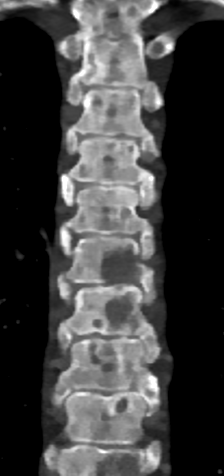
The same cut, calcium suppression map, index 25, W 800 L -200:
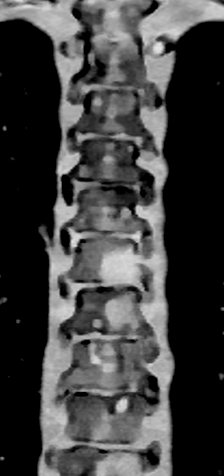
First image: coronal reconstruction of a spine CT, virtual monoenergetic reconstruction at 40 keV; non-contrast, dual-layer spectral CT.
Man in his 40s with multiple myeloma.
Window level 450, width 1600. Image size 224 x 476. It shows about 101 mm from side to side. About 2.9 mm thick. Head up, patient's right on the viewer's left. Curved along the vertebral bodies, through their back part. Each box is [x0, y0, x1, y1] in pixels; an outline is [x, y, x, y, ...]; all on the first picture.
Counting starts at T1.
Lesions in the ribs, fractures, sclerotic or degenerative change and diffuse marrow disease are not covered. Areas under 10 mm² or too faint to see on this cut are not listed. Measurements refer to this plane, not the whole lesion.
The image shows T1 to T10.
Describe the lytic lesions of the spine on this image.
| Label | Size on this cut | Position |
|---|---|---|
| focal lytic lesion | 0.5 x 0.4 cm | [121, 208, 130, 217] |
| focal lytic lesion | 2.0 x 1.5 cm | [101, 244, 135, 280] |
| focal lytic lesion | 1.2 x 1.1 cm | [105, 298, 130, 325] |
| focal lytic lesion | 0.9 x 0.5 cm | [89, 344, 100, 363] |
| focal lytic lesion | 0.5 x 0.4 cm | [125, 363, 133, 373] |
| focal lytic lesion | 0.8 x 0.4 cm | [116, 397, 126, 412] |
| focal lytic lesion | partly visible | [97, 454, 144, 475] |